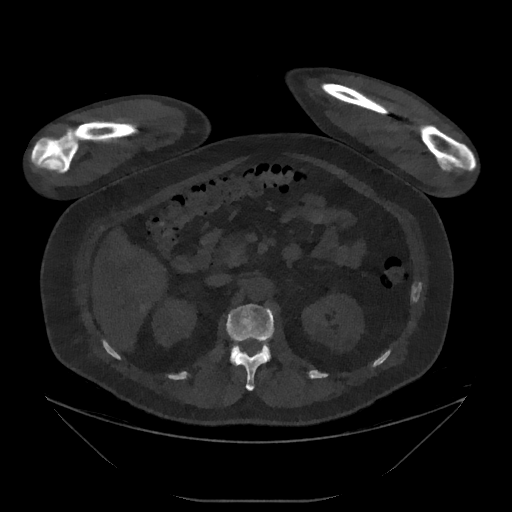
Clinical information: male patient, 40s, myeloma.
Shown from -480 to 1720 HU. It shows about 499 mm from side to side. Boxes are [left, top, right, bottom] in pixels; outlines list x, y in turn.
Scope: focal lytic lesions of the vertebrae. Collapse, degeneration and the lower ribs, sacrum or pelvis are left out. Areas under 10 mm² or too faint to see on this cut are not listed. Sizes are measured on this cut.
Transverse CT image of the body, 40 keV virtual monoenergetic image; low-dose technique without contrast.
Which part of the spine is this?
The slice lies in the lumbar spine.
Vertebra: [227, 304, 273, 361].
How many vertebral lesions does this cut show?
No lytic lesion is recorded on this cut.